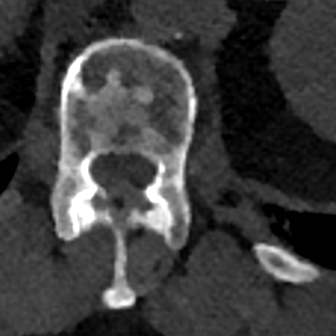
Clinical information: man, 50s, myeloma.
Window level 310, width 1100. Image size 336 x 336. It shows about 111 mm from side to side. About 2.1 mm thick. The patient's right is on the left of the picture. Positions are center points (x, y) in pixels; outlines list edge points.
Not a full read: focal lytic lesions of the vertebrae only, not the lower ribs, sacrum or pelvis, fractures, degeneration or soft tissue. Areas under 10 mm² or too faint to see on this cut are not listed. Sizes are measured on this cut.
Transverse CT image centered on the spine, 40 keV virtual monoenergetic image; non-contrast, dual-layer spectral CT.
Region: thoracic and lumbar spine.
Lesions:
Focal lytic lesion, 10 by 6 mm, at center (80, 141). 14 by 10 mm focal lytic lesion, in 2 parts (size of the first), center (99, 72) and center (130, 78). Focal lytic lesion, 19 by 11 mm, outline (159, 88) (169, 93) (175, 102) (175, 105) (172, 104) (165, 111) (179, 136) (174, 142) (168, 141) (159, 131) (157, 121) (149, 122) (150, 114) (144, 110) (156, 96).
In all, three focal lytic lesions on this image. Largest: 19 by 11 mm.